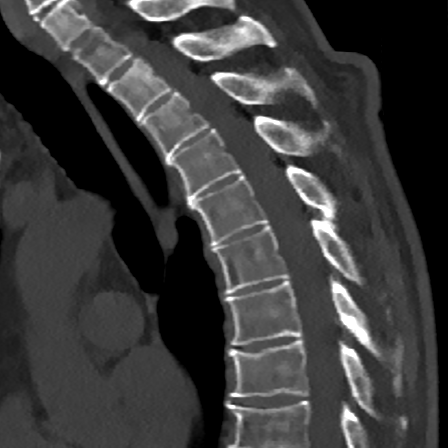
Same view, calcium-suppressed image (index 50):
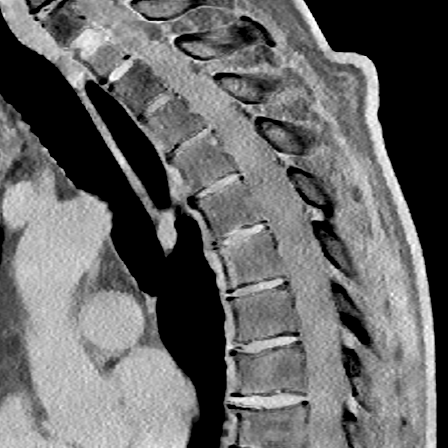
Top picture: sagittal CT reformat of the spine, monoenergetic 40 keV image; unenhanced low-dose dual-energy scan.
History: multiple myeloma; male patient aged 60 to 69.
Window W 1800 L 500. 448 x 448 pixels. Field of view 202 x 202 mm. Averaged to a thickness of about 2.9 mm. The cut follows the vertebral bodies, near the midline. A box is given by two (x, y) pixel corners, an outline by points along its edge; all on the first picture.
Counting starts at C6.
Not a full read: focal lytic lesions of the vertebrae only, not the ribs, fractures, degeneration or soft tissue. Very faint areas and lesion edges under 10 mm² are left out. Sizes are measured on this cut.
Vertebrae in view: C6 to T9.
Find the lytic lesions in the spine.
Osteolytic lesion, 10 x 4 mm, at (83, 38)-(101, 54).
Osteolytic lesion, 10 x 3 mm, at (173, 109)-(195, 115).
Osteolytic lesion, 12 x 4 mm, at (226, 259)-(238, 284).
Osteolytic lesion, 8 x 3 mm, at (242, 421)-(249, 438).